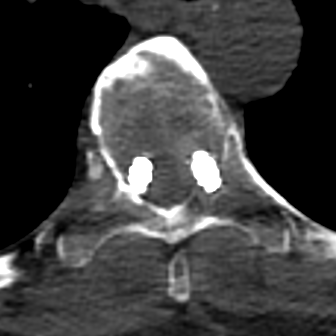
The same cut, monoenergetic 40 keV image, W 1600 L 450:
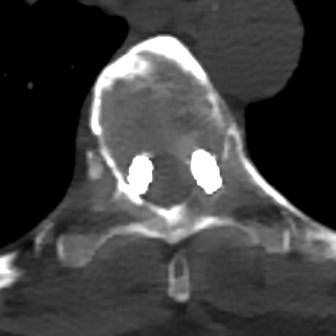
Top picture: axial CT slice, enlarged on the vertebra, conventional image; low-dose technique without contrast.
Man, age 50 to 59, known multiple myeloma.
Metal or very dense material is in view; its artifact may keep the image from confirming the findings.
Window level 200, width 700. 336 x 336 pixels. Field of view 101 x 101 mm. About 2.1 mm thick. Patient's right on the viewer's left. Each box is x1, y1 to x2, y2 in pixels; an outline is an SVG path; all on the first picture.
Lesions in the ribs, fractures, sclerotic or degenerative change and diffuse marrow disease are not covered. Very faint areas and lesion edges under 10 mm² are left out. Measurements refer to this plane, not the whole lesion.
Region: thoracic spine.
The slice cuts parts of T5 and T6.
Findings:
No focal lytic lesion is marked on this image.